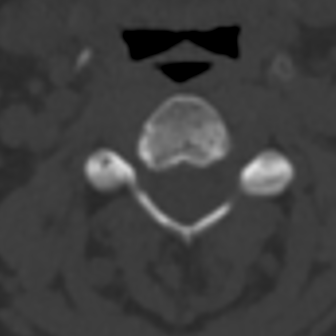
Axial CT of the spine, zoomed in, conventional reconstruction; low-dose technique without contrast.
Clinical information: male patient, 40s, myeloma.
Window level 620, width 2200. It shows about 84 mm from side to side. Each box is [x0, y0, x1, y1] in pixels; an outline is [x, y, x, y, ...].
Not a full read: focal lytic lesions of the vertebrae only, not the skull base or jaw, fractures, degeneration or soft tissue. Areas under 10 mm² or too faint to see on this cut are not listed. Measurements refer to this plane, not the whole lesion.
Cervical spine.
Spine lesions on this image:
No lytic lesion is recorded on this cut.